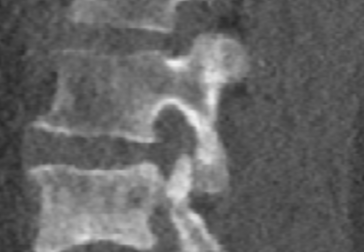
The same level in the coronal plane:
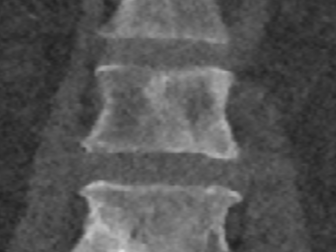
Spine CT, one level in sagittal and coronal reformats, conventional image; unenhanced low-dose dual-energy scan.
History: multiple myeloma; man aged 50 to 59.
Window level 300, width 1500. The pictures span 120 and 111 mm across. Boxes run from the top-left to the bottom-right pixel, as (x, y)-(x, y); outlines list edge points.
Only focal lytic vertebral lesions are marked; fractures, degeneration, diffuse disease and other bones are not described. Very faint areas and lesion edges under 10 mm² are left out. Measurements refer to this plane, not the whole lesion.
Region: lumbar spine.
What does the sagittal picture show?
15 x 8 mm osteolytic lesion, at (72, 84)-(95, 125); mean about 40 HU.
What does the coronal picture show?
15 x 9 mm osteolytic lesion, at (113, 101)-(144, 139); mean about 40 HU. Osteolytic lesion, 11 x 8 mm, at (185, 91)-(209, 122); mean about 60 HU. Osteolytic lesion, partly shown, at (206, 234)-(218, 251).
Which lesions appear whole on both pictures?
The lesion at (72, 84)-(95, 125) (sagittal) is the one at (113, 101)-(144, 139) (coronal): 8 mm front to back, 10 mm side to side, 14 mm tall.